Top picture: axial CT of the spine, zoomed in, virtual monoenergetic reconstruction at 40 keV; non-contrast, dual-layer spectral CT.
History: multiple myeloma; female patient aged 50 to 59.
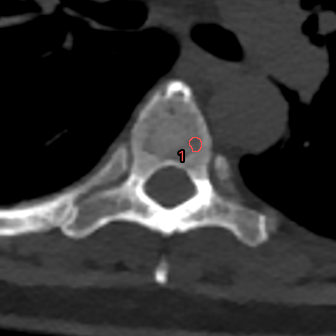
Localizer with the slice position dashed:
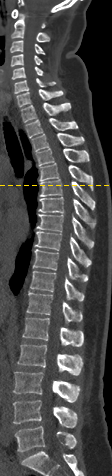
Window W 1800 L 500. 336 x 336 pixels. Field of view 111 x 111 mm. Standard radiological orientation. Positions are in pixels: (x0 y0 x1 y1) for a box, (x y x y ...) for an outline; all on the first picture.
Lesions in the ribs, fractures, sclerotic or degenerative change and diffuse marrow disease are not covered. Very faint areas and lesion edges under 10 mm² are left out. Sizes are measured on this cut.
The slice passes through T6.
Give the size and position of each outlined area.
1. 4 mm focal lytic lesion, at (190 138 200 150).